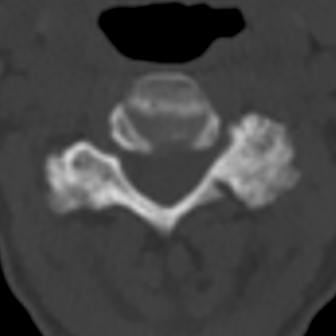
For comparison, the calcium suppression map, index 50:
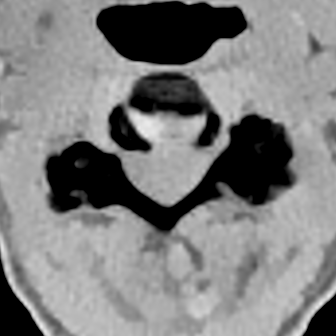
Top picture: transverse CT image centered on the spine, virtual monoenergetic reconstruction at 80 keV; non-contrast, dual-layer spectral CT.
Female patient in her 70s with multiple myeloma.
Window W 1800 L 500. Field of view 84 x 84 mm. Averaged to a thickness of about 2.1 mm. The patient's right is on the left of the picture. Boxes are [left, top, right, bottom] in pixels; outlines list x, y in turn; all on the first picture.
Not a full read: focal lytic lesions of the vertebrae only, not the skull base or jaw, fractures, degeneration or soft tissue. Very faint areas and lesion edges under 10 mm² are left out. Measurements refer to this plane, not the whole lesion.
Region: cervical spine.
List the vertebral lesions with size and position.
No lytic lesion is recorded on this cut.